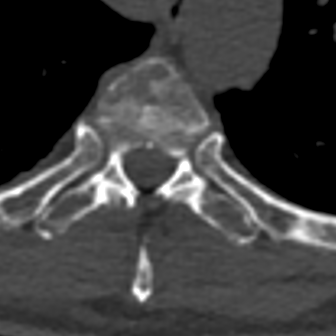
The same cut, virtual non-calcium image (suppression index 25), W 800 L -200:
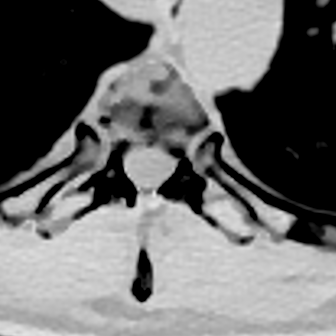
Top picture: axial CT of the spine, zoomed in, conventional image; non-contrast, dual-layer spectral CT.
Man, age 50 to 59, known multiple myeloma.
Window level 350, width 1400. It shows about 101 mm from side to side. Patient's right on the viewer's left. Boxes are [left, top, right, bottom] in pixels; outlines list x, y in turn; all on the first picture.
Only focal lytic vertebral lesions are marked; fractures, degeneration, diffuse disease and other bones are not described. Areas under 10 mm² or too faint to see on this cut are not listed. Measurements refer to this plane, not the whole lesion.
Thoracic spine.
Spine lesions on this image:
1.9 x 1.0 cm focal osteolytic lesion, outline [154, 64, 162, 65, 168, 74, 149, 81, 149, 94, 155, 98, 153, 102, 145, 102, 142, 97, 133, 95, 126, 95, 117, 102, 111, 101, 111, 97, 126, 92, 136, 82, 137, 71, 147, 70]; mean about 90 HU.
Total: one focal osteolytic lesion.